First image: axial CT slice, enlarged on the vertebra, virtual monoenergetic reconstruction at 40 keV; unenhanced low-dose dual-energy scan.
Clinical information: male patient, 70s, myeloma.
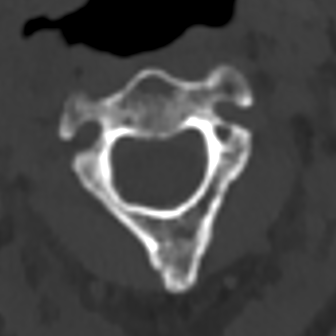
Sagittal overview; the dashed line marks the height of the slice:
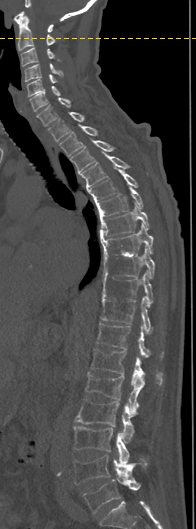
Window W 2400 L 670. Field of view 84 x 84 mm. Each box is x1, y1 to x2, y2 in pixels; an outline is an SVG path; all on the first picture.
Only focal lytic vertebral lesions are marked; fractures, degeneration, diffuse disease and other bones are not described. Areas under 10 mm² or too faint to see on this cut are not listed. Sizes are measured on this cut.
This is C2.
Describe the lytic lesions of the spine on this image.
| Label | Size on this cut | Position |
|---|---|---|
| osteolytic lesion | 1.0 x 0.5 cm | x1=134 y1=78 x2=175 y2=99 |